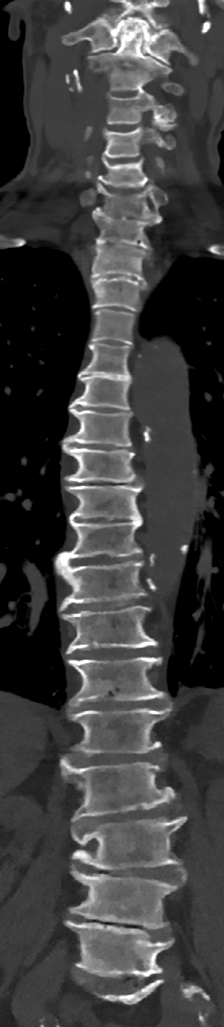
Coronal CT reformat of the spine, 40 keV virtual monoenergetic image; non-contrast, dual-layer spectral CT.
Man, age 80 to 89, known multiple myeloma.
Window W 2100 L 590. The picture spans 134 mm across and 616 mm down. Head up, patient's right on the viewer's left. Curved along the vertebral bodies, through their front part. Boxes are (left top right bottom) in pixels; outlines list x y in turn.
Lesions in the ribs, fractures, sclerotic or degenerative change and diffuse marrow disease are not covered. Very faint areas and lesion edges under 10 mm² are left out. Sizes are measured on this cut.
Vertebrae in view: C1 to L5.
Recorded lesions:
5 by 4 mm lytic lesion, at (93 62 100 68). Lytic lesion, 7 by 5 mm, at (113 283 121 290). 7 by 6 mm lytic lesion, at (108 577 118 587). 5 by 3 mm lytic lesion, at (110 616 118 620).
Total: four lytic lesions.